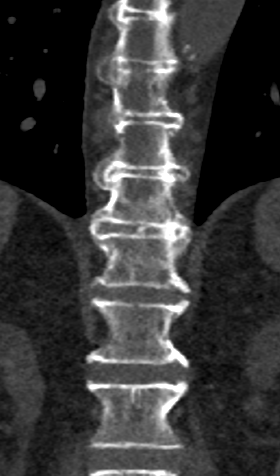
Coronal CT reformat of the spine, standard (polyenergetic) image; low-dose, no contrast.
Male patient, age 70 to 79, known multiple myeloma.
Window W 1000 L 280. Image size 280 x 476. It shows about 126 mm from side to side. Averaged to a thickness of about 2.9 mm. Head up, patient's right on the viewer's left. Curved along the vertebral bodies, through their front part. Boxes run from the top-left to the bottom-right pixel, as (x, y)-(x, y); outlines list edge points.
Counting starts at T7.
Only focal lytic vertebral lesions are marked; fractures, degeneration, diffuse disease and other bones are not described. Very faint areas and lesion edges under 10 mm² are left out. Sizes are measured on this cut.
The image shows T7 to L3.
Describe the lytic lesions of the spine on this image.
Osteolytic lesion, partly visible, at (130, 0)-(153, 8). Osteolytic lesion, 20 mm, at (128, 19)-(153, 59); attenuation near 60 HU. Osteolytic lesion, 20 mm, at (121, 72)-(155, 110); attenuation near 70 HU. Osteolytic lesion, 19 mm, at (122, 125)-(155, 164); attenuation near 70 HU. 14 mm osteolytic lesion, at (125, 179)-(153, 201); attenuation near 70 HU. Osteolytic lesion, 8 mm, at (110, 265)-(128, 279). Osteolytic lesion, 7 mm, at (130, 408)-(142, 421).
Total: seven osteolytic lesions.